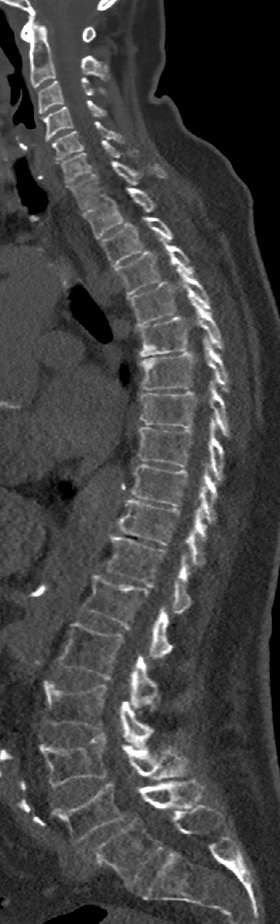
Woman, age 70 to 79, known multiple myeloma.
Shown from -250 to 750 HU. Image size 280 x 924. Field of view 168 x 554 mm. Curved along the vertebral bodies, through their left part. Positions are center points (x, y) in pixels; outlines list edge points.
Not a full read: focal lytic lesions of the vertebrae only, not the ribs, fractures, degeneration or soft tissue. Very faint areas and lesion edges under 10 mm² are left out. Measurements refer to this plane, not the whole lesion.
Sagittal CT reformat of the spine, conventional reconstruction; non-contrast, dual-layer spectral CT.
Vertebrae in view: C1 to L5.
Findings:
12 x 8 mm focal osteolytic lesion, at center (40, 58). 11 x 5 mm focal osteolytic lesion, at center (113, 250). 9 x 6 mm focal osteolytic lesion, at center (131, 275). 12 x 8 mm focal osteolytic lesion, at center (154, 338). Focal osteolytic lesion, 5 x 3 mm, at center (177, 414). 6 x 5 mm focal osteolytic lesion, at center (162, 440). 15 x 12 mm focal osteolytic lesion, at center (66, 710). 6 x 4 mm focal osteolytic lesion, at center (146, 842).
Total: eight focal osteolytic lesions. Largest: 15 x 12 mm.